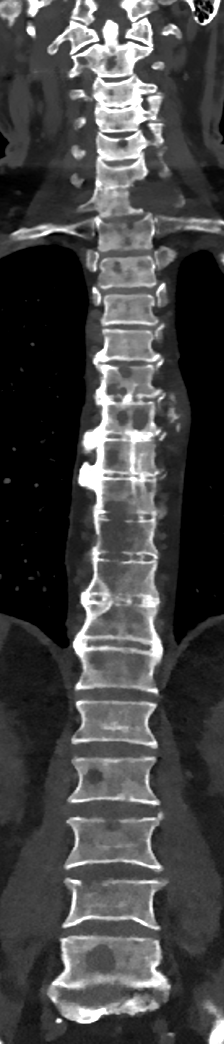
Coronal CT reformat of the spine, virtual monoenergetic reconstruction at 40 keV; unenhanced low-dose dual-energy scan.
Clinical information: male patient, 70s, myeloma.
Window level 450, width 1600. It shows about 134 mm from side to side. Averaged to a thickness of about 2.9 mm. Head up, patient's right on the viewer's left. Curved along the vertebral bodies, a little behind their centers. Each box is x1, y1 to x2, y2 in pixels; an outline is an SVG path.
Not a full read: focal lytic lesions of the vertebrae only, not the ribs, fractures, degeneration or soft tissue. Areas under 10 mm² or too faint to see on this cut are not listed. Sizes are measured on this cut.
Vertebrae in view: C1 to L5.
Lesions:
- Osteolytic lesion, 7 x 4 mm, at x1=78 y1=57 x2=88 y2=63.
- Osteolytic lesion, 10 x 6 mm, at x1=106 y1=56 x2=116 y2=70.
- Osteolytic lesion, 5 x 3 mm, at x1=109 y1=90 x2=113 y2=97.
- Osteolytic lesion, 7 x 5 mm, at x1=117 y1=140 x2=127 y2=148.
- Osteolytic lesion, 6 x 4 mm, at x1=124 y1=171 x2=132 y2=178.
- Osteolytic lesion, 20 x 14 mm, at x1=129 y1=177 x2=152 y2=208.
- Osteolytic lesion, 4 x 3 mm, at x1=125 y1=238 x2=131 y2=243.
- Osteolytic lesion, 7 x 4 mm, at x1=114 y1=262 x2=120 y2=272.
- Osteolytic lesion, 4 x 3 mm, at x1=138 y1=261 x2=144 y2=267.
- Osteolytic lesion, 12 x 7 mm, seen as 2 separate areas, of which the first was measured, x1=107 y1=384 x2=126 y2=395 and x1=119 y1=366 x2=131 y2=377.
- Osteolytic lesion, 14 x 10 mm, seen as 2 separate areas, of which the first was measured, x1=132 y1=408 x2=148 y2=429 and x1=117 y1=411 x2=127 y2=425.
- Osteolytic lesion, 12 x 10 mm, at x1=106 y1=449 x2=122 y2=466.
- Osteolytic lesion, 14 x 8 mm, seen as 2 separate areas, of which the first was measured, x1=104 y1=501 x2=127 y2=513 and x1=116 y1=481 x2=123 y2=491.
- Osteolytic lesion, 5 x 4 mm, at x1=145 y1=483 x2=151 y2=490.
- Osteolytic lesion, 27 x 20 mm, outline M111 520H123L130 526L135 524L142 528V536L140 534H133L130 538H127V541H132V547L121 552L104 549L102 547L101 526L103 523Z.
- Osteolytic lesion, 19 x 14 mm, at x1=100 y1=562 x2=126 y2=592.
- Osteolytic lesion, 9 x 5 mm, at x1=101 y1=612 x2=116 y2=619.
- Osteolytic lesion, 12 x 10 mm, at x1=90 y1=652 x2=108 y2=668.
- Osteolytic lesion, 12 x 9 mm, at x1=83 y1=769 x2=101 y2=784.
- Osteolytic lesion, 22 x 17 mm, outline M99 945H105L111 951L114 959V968L107 972H101L99 970L86 972L78 964L88 951Z.